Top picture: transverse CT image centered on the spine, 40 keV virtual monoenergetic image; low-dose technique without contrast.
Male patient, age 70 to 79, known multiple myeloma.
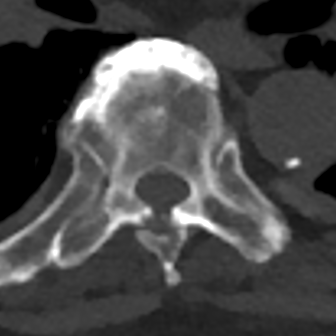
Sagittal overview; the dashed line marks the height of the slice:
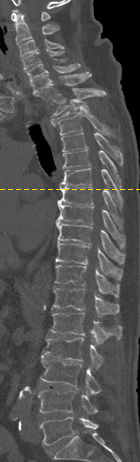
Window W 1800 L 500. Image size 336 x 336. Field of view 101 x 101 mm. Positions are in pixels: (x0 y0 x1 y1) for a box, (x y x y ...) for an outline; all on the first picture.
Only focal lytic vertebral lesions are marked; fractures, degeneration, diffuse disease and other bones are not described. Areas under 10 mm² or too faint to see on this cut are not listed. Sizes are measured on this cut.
Levels in the slice: T6 and T7.
T7 lies at (55 41 276 268).
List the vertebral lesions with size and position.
No focal lytic lesion is marked on this image.